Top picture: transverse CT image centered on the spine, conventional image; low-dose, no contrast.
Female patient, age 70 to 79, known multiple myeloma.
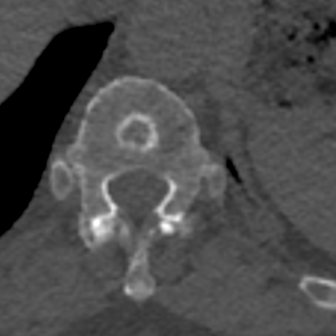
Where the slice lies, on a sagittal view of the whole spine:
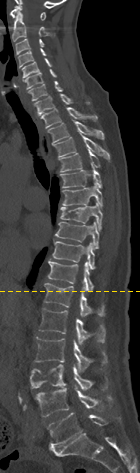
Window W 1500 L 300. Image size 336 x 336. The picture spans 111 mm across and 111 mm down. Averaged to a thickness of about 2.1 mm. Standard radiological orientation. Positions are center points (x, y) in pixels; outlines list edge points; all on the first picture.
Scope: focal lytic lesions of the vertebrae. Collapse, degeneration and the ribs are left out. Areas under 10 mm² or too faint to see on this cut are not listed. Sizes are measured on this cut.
The slice cuts parts of T11 and T12.
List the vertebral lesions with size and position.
Lytic lesion, 12 by 6 mm, at center (174, 138).